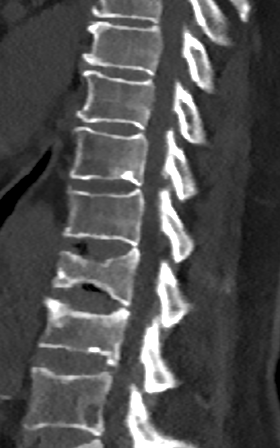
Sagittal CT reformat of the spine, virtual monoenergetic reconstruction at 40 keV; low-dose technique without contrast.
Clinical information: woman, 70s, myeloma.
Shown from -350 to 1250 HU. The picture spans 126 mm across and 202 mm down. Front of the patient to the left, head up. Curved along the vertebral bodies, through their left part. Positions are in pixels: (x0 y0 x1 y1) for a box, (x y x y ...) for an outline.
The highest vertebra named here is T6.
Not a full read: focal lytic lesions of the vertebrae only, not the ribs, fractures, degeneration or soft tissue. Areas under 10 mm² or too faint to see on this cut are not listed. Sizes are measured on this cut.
Levels shown: T6 to L2.
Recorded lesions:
- 0.9 x 0.6 cm osteolytic lesion, at (90 102 108 115).
- 0.6 x 0.5 cm osteolytic lesion, at (82 137 93 148).
- 1.3 x 0.8 cm osteolytic lesion, at (49 326 77 344).
- 1.0 x 0.6 cm osteolytic lesion, at (84 405 98 425).